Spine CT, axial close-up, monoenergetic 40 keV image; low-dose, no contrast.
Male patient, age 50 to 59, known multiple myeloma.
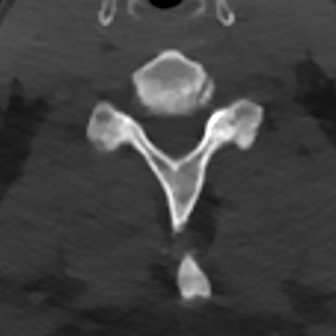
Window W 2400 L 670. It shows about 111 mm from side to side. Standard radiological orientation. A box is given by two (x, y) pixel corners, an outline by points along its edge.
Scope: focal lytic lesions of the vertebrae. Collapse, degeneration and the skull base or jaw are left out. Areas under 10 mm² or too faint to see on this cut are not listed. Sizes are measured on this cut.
The slice lies in the cervical spine.
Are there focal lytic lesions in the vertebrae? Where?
No focal lytic lesion is marked on this image.